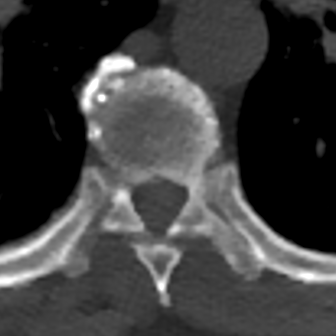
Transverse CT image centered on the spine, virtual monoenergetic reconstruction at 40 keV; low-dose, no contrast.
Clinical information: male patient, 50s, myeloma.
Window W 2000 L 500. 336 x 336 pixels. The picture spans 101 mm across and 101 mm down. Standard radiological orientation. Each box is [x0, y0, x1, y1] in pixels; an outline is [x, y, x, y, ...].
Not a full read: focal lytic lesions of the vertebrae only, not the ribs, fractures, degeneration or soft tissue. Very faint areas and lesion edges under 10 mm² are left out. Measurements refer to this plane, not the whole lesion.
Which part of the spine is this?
Thoracic spine.
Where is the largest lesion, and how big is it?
No lytic lesion was outlined on this cut.